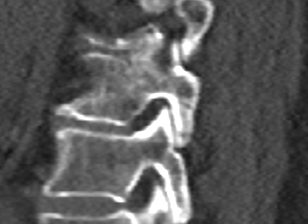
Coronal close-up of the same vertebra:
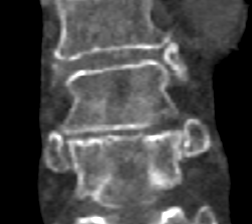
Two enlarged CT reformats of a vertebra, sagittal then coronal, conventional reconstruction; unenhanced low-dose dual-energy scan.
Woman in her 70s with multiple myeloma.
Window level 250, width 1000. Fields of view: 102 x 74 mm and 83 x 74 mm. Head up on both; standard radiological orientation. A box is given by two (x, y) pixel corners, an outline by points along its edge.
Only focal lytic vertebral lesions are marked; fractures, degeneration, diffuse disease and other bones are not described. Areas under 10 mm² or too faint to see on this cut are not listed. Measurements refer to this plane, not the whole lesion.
Thoracic spine.
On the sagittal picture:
0.5 x 0.3 cm osteolytic lesion, at (123, 101)-(136, 111).
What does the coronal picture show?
0.7 x 0.4 cm osteolytic lesion, at (114, 78)-(127, 96).
0.6 x 0.5 cm osteolytic lesion, at (120, 163)-(135, 178).